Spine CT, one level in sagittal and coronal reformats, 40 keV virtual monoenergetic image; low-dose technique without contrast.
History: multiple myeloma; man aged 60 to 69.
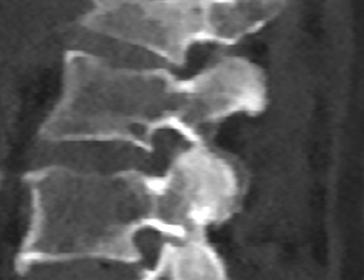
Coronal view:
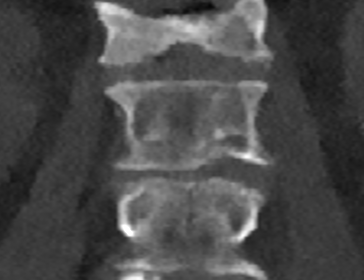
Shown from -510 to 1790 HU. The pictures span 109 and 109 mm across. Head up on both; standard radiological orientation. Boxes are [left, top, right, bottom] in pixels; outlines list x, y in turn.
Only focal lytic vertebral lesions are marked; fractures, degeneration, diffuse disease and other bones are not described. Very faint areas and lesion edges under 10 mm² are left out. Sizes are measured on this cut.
The pictures show the lumbar spine.
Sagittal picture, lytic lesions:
- 0.5 x 0.4 cm focal lytic lesion, at [129, 123, 144, 135].
- 3.3 x 2.4 cm focal lytic lesion, outline [52, 171, 110, 173, 113, 180, 124, 182, 126, 195, 129, 190, 138, 199, 146, 195, 147, 210, 126, 222, 107, 220, 100, 236, 74, 232, 72, 249, 59, 252, 50, 239, 50, 220, 41, 199, 41, 182].
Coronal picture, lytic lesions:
- 0.9 x 0.4 cm focal lytic lesion, at [219, 135, 247, 147].
- 0.7 x 0.3 cm focal lytic lesion, at [231, 208, 240, 230].
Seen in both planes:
Sagittal [129, 123, 144, 135] matches coronal [219, 135, 247, 147]; AP 5 mm, transverse 8 mm, craniocaudal 4 mm.
The lesion at [41, 171, 147, 252] (sagittal) is the one at [231, 208, 240, 230] (coronal): 32 mm front to back, 3 mm side to side, 24 mm tall.